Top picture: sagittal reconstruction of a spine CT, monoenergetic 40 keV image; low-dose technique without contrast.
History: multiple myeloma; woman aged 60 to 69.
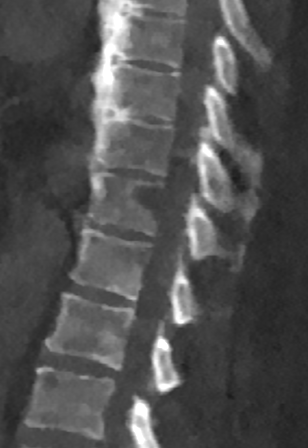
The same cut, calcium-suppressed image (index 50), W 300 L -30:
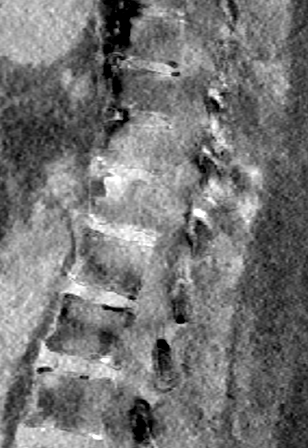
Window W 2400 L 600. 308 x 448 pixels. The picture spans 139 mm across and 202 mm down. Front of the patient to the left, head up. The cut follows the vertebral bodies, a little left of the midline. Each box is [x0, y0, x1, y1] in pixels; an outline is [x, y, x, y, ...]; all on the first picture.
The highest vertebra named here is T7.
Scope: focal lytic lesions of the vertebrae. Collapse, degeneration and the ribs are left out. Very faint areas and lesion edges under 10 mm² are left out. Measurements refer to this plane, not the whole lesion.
Vertebrae in view: T7 to L2.
Findings:
1.8 x 1.1 cm lytic lesion, at [132, 186, 171, 210]. 0.8 x 0.7 cm lytic lesion, at [43, 372, 58, 389].
Total: two lytic lesions. The largest measures 1.8 x 1.1 cm.